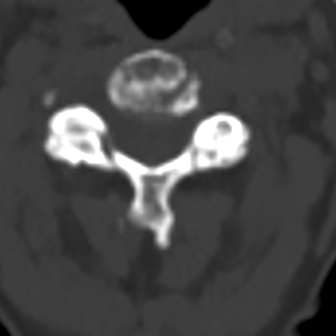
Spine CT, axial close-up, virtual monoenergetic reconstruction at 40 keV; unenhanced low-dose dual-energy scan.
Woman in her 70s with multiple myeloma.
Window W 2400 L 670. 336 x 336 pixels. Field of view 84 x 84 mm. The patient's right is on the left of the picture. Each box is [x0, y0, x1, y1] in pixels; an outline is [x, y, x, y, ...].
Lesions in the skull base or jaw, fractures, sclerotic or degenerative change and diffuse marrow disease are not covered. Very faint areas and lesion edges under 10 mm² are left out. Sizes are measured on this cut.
Cervical spine.
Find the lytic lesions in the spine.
No focal lytic lesion is marked on this image.